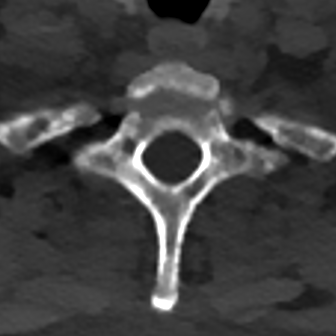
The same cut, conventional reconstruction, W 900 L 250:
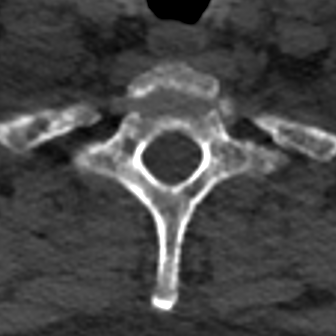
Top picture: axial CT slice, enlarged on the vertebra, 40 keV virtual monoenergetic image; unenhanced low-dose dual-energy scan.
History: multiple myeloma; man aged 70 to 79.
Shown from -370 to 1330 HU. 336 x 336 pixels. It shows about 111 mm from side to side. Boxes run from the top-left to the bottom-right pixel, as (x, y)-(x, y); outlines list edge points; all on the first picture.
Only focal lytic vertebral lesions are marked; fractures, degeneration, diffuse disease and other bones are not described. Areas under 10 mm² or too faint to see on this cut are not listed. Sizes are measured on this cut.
Region: cervical and thoracic spine.
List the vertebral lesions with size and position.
No lytic lesion is recorded on this cut.